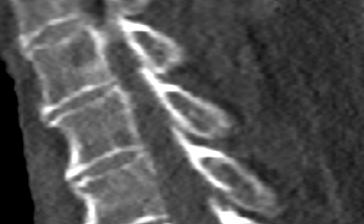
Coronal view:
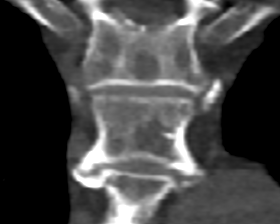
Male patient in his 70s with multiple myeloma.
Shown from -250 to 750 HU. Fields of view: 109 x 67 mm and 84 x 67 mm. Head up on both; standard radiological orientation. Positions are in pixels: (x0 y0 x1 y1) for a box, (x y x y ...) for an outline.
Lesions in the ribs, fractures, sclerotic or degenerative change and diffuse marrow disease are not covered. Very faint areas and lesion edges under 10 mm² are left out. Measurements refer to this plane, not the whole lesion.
Spine CT, one level in sagittal and coronal reformats, conventional reconstruction; unenhanced low-dose dual-energy scan.
Thoracic spine.
The pictures are centered on T3. Neighbors in view: T1, T2, T4 and T5.
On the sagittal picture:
- Lytic lesion, 9 mm, outline (81 40 90 44 93 53 79 66 73 66 69 48).
- Lytic lesion, 5 mm, at (114 129 129 145).
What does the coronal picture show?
- Lytic lesion, 6 mm, seen as 2 separate areas, of which the first was measured, (103 35 118 54) and (99 60 111 74).
- Lytic lesion, 8 mm, outline (140 55 149 55 156 61 157 68 152 78 139 78 133 72 135 59).
- Lytic lesion, 8 mm, at (174 43 189 69).
- Lytic lesion, 4 mm, at (112 139 124 152).
- Lytic lesion, 12 mm, outline (154 118 168 129 164 136 170 150 165 156 158 156 135 145 135 129 143 127).
- Lytic lesion, 8 mm, outline (141 179 163 183 158 191 140 196 138 182).